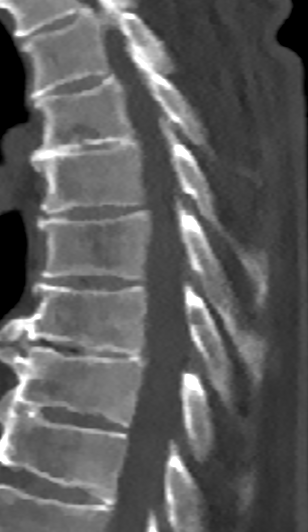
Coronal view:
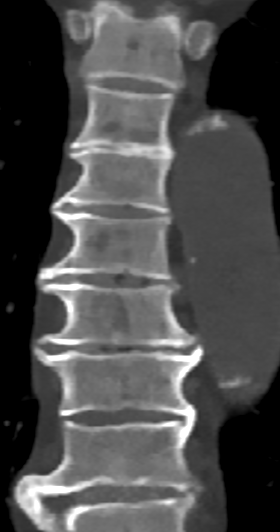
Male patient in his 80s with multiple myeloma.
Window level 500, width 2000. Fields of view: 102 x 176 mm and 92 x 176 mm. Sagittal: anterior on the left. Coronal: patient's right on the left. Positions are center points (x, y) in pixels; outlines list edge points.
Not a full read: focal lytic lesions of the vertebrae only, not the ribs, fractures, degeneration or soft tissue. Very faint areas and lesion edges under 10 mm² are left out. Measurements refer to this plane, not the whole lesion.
Sagittal and coronal CT close-ups of one vertebra, monoenergetic 40 keV image; low-dose, no contrast.
The pictures show the thoracic spine.
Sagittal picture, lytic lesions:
Focal osteolytic lesion, 9 x 4 mm, at center (85, 130). Focal osteolytic lesion, 7 x 3 mm, at center (98, 250).
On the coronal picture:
Focal osteolytic lesion, 6 x 5 mm, at center (111, 128). 7 x 4 mm focal osteolytic lesion, at center (100, 241).
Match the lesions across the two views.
Sagittal center (85, 130) matches coronal center (111, 128); AP 8 mm, transverse 6 mm, craniocaudal 5 mm.
The lesion at center (98, 250) (sagittal) is the one at center (100, 241) (coronal): 3 mm front to back, 5 mm side to side, 6 mm tall.